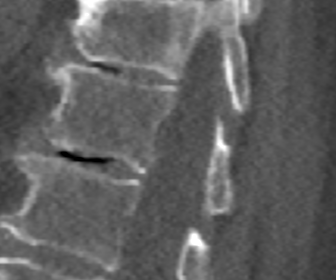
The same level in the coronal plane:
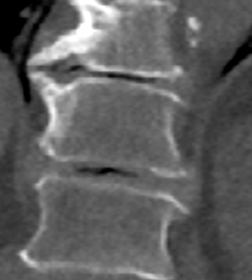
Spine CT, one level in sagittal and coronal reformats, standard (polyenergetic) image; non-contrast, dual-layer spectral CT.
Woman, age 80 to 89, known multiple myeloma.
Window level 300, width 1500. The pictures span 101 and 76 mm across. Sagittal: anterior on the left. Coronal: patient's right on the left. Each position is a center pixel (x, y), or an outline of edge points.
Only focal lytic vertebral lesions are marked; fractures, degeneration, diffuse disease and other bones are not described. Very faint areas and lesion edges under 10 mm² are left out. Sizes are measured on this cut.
Thoracic and lumbar spine.
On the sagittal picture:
No lytic lesion was outlined on this cut.
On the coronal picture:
No focal lytic lesion is marked on this image.